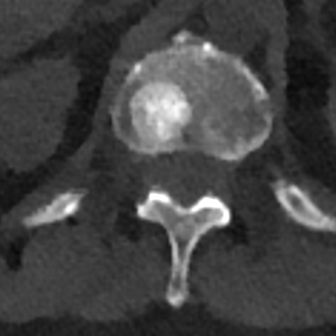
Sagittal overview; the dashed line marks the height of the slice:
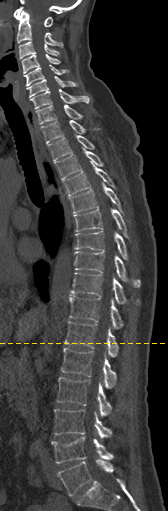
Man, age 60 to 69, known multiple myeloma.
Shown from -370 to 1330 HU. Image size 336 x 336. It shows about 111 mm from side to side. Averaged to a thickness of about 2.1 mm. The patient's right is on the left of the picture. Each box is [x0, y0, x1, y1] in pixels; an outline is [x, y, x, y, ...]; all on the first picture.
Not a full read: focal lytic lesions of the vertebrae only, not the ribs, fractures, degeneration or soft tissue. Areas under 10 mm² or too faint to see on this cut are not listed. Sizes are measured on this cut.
Top picture: spine CT, axial close-up, monoenergetic 40 keV image; non-contrast, dual-layer spectral CT.
The slice passes through T12.
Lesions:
- 8 x 3 mm osteolytic lesion, at [121, 108, 131, 133].